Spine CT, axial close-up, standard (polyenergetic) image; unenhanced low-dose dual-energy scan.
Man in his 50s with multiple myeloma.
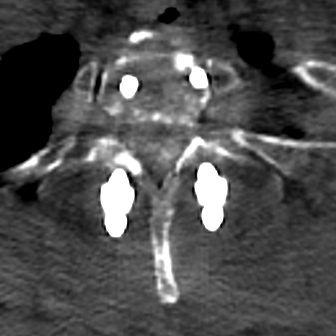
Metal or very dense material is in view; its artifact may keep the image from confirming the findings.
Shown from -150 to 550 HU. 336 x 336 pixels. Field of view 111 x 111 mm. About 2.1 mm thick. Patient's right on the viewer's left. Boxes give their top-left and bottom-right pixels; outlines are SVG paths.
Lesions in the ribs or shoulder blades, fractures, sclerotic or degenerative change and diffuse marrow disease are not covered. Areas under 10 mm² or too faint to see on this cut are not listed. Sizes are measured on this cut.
The slice lies in the thoracic spine.
Lesions:
No lytic lesion is recorded on this cut.